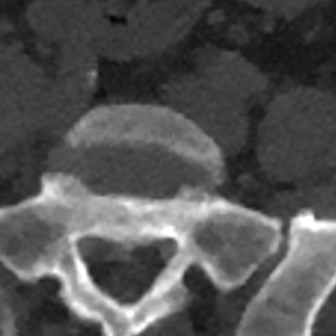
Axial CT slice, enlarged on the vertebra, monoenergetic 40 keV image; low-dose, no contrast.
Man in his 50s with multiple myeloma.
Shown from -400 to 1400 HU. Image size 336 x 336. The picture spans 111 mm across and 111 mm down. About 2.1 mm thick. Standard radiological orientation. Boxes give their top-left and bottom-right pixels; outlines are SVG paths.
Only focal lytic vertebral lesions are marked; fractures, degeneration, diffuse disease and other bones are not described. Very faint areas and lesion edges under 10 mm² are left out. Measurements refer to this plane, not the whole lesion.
Lumbar spine.
Level: L5.
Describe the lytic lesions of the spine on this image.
No lytic lesion is recorded on this cut.